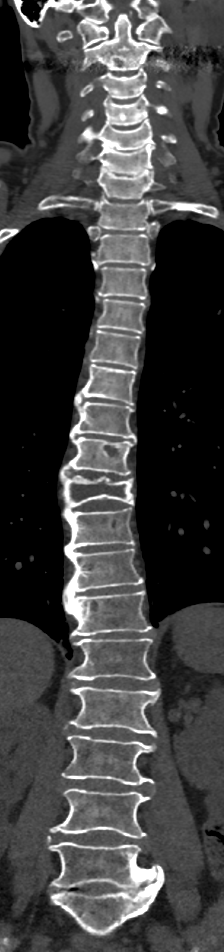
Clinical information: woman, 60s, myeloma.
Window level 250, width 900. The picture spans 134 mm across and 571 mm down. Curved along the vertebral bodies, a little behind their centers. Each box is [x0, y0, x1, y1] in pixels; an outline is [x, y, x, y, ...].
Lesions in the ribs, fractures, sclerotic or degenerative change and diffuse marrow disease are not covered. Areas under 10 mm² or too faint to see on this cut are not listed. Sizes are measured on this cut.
Coronal CT reformat of the spine, conventional image; low-dose technique without contrast.
Levels shown: C1 to L5.
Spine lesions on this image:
6 by 4 mm osteolytic lesion, at [115, 59, 122, 67].
10 by 6 mm osteolytic lesion, at [104, 445, 118, 456].
33 by 11 mm osteolytic lesion, at [71, 482, 124, 501].
5 by 2 mm osteolytic lesion, at [112, 520, 115, 527].